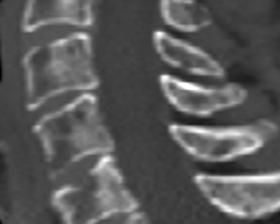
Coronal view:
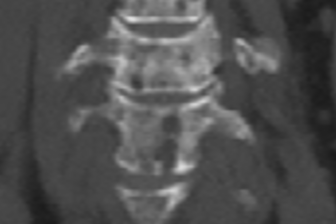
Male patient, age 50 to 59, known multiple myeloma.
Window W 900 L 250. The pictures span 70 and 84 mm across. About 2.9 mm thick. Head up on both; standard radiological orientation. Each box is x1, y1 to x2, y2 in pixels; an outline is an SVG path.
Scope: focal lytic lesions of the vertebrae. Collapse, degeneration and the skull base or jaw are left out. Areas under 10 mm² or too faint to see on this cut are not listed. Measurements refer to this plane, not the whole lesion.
Two enlarged CT reformats of a vertebra, sagittal then coronal, 80 keV virtual monoenergetic image; low-dose technique without contrast.
The pictures show the cervical spine.
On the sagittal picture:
| Label | Size on this cut | Position |
|---|---|---|
| focal lytic lesion | partly shown | x1=29 y1=0 x2=51 y2=21 |
| focal lytic lesion | 13 by 5 mm | x1=32 y1=44 x2=54 y2=96 |
| focal lytic lesion | 17 by 8 mm | outline M76 109L82 111V120H71L67 136L73 151L67 163L54 170L52 158L55 151L52 144L56 137L49 124L53 119Z |
| focal lytic lesion | 12 by 7 mm | x1=66 y1=176 x2=95 y2=221 |
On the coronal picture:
| Label | Size on this cut | Position |
|---|---|---|
| focal lytic lesion | 14 by 6 mm | x1=155 y1=114 x2=181 y2=167 |
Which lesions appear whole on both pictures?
The lesion at x1=49 y1=109 x2=82 y2=170 (sagittal) is the one at x1=155 y1=114 x2=181 y2=167 (coronal): 8 mm front to back, 7 mm side to side, 15 mm tall.